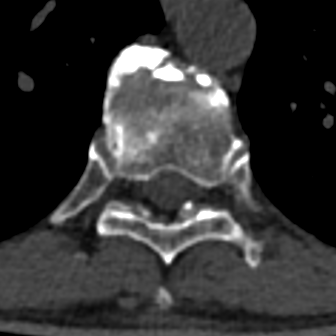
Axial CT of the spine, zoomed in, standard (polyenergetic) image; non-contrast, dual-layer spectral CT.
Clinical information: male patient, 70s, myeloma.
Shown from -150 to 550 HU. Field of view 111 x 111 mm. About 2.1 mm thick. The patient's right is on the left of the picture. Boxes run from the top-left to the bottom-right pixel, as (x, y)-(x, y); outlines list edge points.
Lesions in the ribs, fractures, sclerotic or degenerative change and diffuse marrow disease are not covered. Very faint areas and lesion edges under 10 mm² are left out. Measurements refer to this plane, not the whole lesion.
The slice lies in the thoracic spine.
Lesions:
No focal lytic lesion is marked on this image.